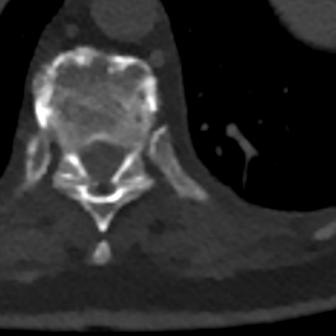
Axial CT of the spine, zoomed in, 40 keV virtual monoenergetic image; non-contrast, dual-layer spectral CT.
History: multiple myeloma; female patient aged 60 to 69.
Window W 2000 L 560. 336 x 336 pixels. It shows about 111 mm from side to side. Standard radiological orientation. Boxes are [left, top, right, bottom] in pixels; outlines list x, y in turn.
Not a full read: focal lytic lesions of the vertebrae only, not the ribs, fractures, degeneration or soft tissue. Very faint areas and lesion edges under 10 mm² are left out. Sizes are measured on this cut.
The slice lies in the thoracic spine.
Spine lesions on this image:
1.4 x 0.6 cm focal lytic lesion, at [64, 62, 106, 81].
In all, one focal lytic lesion on this image.